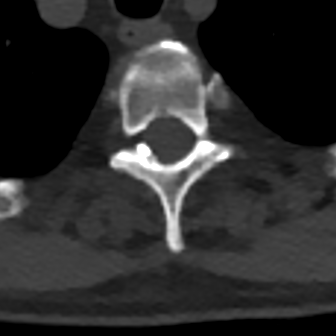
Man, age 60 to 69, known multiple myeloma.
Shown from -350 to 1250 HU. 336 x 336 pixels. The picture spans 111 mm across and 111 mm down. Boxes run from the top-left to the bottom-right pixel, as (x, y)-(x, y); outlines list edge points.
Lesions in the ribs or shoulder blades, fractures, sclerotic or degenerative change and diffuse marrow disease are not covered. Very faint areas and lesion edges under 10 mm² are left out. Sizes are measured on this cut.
Axial CT slice, enlarged on the vertebra, monoenergetic 40 keV image; low-dose, no contrast.
Thoracic spine.
The vertebra's cross-section is at (111, 65)-(232, 249).
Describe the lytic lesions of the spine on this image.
No lytic lesion is recorded on this cut.